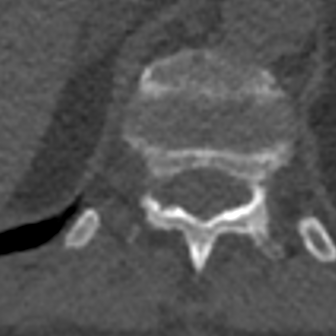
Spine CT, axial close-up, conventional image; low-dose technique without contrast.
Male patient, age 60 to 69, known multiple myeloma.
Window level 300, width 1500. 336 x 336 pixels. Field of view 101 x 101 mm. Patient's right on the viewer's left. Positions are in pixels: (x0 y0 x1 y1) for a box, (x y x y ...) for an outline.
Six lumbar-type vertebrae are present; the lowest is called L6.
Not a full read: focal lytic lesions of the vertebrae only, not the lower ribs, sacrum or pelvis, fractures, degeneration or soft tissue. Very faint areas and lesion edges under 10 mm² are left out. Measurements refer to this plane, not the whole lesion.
Thoracic and lumbar spine.
Findings:
No lytic lesion was outlined on this cut.